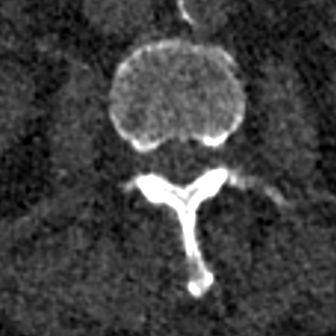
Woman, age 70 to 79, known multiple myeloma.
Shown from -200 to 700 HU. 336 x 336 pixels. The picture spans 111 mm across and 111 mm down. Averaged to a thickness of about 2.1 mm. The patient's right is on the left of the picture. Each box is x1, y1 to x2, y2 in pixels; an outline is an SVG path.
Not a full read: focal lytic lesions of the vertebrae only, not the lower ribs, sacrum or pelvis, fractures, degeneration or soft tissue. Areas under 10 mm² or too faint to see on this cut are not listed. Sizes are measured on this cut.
Transverse CT image centered on the spine, standard (polyenergetic) image; non-contrast, dual-layer spectral CT.
Region: lumbar spine.
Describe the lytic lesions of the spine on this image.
Focal osteolytic lesion, 8 mm, at x1=127 y1=108 x2=143 y2=130.
Total: one focal osteolytic lesion.